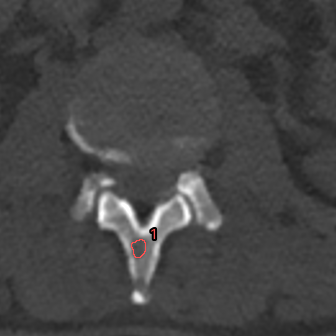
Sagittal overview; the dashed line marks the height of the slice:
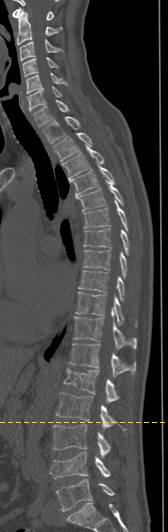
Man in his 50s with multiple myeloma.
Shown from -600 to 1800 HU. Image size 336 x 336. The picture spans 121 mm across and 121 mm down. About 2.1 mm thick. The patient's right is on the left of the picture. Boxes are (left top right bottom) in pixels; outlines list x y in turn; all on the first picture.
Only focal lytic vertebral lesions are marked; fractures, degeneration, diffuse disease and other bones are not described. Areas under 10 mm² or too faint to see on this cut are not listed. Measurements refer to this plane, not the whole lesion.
First image: spine CT, axial close-up, virtual monoenergetic reconstruction at 40 keV; low-dose, no contrast.
Levels in the slice: L2 and L3.
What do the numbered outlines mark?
1. 0.6 x 0.4 cm focal osteolytic lesion, at (132 240 144 256).